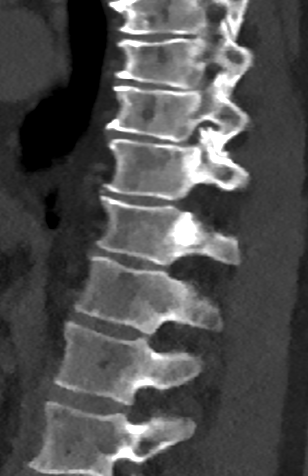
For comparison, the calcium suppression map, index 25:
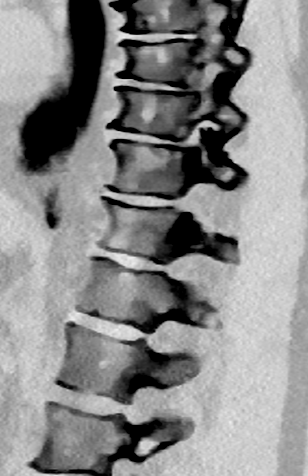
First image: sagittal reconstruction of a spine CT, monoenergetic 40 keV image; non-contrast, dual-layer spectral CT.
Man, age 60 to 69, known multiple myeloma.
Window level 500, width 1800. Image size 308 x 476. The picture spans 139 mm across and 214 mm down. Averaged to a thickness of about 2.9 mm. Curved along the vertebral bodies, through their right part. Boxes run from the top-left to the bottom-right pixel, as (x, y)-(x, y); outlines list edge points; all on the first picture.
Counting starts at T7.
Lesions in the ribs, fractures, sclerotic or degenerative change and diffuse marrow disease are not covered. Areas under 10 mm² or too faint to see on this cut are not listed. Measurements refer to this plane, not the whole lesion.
Levels shown: T7 to L2.
Lesions:
[{"label": "focal osteolytic lesion", "size": "11 by 6 mm", "location": "(142, 95)-(156, 119)"},
{"label": "focal osteolytic lesion", "size": "5 by 3 mm", "location": "(99, 360)-(109, 368)"}]